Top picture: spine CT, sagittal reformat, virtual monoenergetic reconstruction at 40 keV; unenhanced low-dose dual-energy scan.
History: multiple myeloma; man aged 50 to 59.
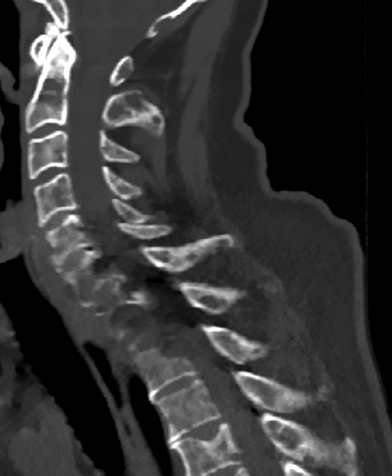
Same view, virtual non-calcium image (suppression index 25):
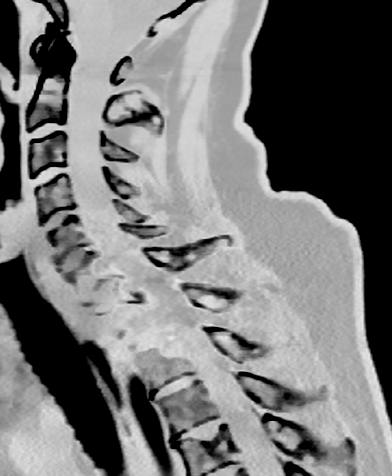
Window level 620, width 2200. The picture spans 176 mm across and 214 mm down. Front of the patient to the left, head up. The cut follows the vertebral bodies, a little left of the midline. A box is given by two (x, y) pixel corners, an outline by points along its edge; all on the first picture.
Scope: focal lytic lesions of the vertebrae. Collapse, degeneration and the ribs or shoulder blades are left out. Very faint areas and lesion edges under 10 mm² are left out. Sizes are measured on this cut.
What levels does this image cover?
Vertebrae in view: C1 to T5.
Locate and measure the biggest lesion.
Focal lytic lesion, 6.4 x 3.4 cm, seen as 2 separate areas, of which the first was measured, outline (99, 258) (107, 258) (121, 272) (100, 277) (93, 288) (100, 291) (109, 282) (113, 286) (108, 291) (119, 295) (120, 282) (128, 277) (142, 279) (159, 299) (165, 300) (159, 305) (170, 310) (168, 323) (164, 324) (167, 332) (173, 332) (168, 339) (183, 346) (189, 357) (167, 358) (157, 346) (139, 351) (136, 345) (143, 337) (137, 335) (126, 346) (131, 360) (124, 364) (113, 355) (108, 342) (82, 322) (84, 313) (95, 303) (79, 300) (76, 271) (89, 275) (88, 269) and (173, 365)-(190, 374).
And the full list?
- Focal lytic lesion, 0.9 x 0.6 cm, seen as 2 separate areas, of which the first was measured, (43, 79)-(61, 93) and (39, 93)-(53, 101).
- Focal lytic lesion, 0.9 x 0.4 cm, at (53, 187)-(65, 206).
- Focal lytic lesion, 0.4 x 0.3 cm, at (58, 228)-(66, 236).
- Focal lytic lesion, 6.4 x 3.4 cm, seen as 2 separate areas, of which the first was measured, outline (99, 258) (107, 258) (121, 272) (100, 277) (93, 288) (100, 291) (109, 282) (113, 286) (108, 291) (119, 295) (120, 282) (128, 277) (142, 279) (159, 299) (165, 300) (159, 305) (170, 310) (168, 323) (164, 324) (167, 332) (173, 332) (168, 339) (183, 346) (189, 357) (167, 358) (157, 346) (139, 351) (136, 345) (143, 337) (137, 335) (126, 346) (131, 360) (124, 364) (113, 355) (108, 342) (82, 322) (84, 313) (95, 303) (79, 300) (76, 271) (89, 275) (88, 269) and (173, 365)-(190, 374).
- Focal lytic lesion, 0.6 x 0.4 cm, seen as 2 separate areas, of which the first was measured, (204, 461)-(215, 469) and (219, 442)-(226, 450).